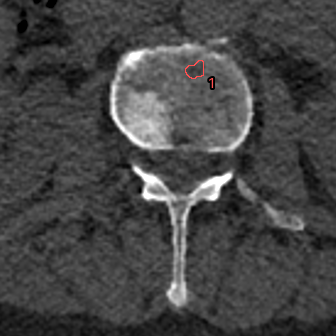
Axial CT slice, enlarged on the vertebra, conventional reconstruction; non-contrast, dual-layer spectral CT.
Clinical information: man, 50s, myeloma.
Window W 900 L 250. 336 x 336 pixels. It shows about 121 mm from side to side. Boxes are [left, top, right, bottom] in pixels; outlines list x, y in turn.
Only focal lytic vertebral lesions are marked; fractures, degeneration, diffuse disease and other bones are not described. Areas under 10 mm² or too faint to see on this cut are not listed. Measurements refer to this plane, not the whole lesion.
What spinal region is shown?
Region: lumbar spine.
The vertebra's cross-section is at [110, 44, 303, 305].
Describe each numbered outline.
1. 7 by 5 mm focal osteolytic lesion, at [186, 61, 202, 77].